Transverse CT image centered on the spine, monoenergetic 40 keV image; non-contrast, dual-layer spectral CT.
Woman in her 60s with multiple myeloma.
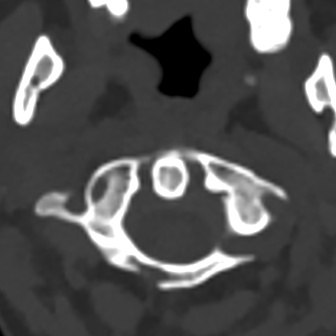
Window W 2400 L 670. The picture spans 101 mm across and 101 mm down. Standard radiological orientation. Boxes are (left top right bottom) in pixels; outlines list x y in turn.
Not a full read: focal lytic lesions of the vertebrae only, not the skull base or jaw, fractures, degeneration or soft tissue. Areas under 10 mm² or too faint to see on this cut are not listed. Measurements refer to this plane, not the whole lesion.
The slice cuts parts of C1 and C2.
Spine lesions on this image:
No focal lytic lesion is marked on this image.